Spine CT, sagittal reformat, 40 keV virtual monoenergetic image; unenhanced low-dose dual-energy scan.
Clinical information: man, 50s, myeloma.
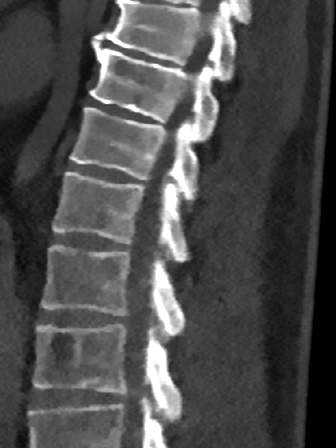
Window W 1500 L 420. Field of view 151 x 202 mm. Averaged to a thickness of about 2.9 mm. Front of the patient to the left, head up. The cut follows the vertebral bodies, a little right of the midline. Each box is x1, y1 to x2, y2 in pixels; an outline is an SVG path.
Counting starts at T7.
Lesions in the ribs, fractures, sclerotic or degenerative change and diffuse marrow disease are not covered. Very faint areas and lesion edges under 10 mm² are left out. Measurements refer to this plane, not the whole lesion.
Levels shown: T7 to L2.
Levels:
T7: x1=168 y1=0 x2=250 y2=23; T8: x1=98 y1=0 x2=235 y2=79; T9: x1=91 y1=42 x2=218 y2=140; T10: x1=70 y1=108 x2=196 y2=199; T11: x1=52 y1=172 x2=185 y2=262; T12: x1=41 y1=246 x2=183 y2=335; L1: x1=33 y1=325 x2=181 y2=418; L2: x1=28 y1=399 x2=165 y2=447
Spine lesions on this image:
Lytic lesion, 5 by 3 mm, at x1=134 y1=95 x2=141 y2=104. Lytic lesion, 17 by 11 mm, at x1=50 y1=333 x2=75 y2=368.
Total: two lytic lesions. Largest: 17 by 11 mm.